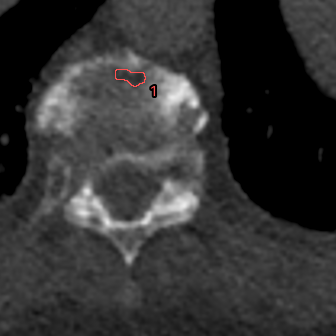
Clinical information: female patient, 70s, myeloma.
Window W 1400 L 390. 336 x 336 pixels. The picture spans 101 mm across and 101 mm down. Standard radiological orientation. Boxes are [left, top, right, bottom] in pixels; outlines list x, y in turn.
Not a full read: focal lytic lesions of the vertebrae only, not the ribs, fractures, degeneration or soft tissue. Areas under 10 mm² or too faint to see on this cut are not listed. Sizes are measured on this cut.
Axial CT slice, enlarged on the vertebra, conventional reconstruction; low-dose, no contrast.
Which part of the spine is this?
The slice lies in the thoracic spine.
Levels in the slice: T9 and T10.
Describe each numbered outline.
1. Lytic lesion, 9 by 4 mm, at [116, 70, 144, 85].